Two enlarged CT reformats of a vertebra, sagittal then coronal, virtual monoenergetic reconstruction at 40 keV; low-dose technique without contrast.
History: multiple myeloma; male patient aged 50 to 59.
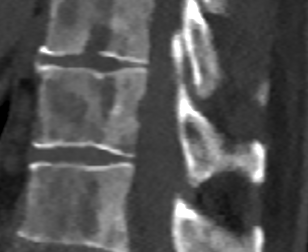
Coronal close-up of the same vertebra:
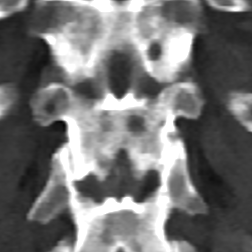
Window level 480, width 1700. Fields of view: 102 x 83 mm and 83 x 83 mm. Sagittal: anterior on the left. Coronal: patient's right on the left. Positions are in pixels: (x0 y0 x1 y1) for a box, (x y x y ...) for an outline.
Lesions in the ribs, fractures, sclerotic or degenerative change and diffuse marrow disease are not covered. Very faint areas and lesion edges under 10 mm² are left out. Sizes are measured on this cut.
Region: thoracic and lumbar spine.
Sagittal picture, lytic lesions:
12 x 8 mm focal osteolytic lesion, seen as 2 separate areas, of which the first was measured, outline (96 23 105 24 112 31 112 38 106 48 98 53 84 54 85 41) and (118 37 134 56). 14 x 8 mm focal osteolytic lesion, seen as 2 separate areas, of which the first was measured, outline (105 77 114 79 112 107 105 117 102 115 102 97 99 93 101 86 91 84 92 80 101 80) and (71 99 84 122). 6 x 4 mm focal osteolytic lesion, at (186 122 199 138). Focal osteolytic lesion, 18 x 6 mm, outline (90 181 95 181 97 184 90 197 90 207 95 208 95 233 86 236 77 223 80 218 79 199 87 192 85 184).
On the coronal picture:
Focal osteolytic lesion, 5 x 3 mm, at (150 44 160 58). Focal osteolytic lesion, 6 x 5 mm, at (128 115 143 131).
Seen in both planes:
The lesion at (186 122 199 138) (sagittal) is the one at (128 115 143 131) (coronal): 4 mm front to back, 5 mm side to side, 5 mm tall.